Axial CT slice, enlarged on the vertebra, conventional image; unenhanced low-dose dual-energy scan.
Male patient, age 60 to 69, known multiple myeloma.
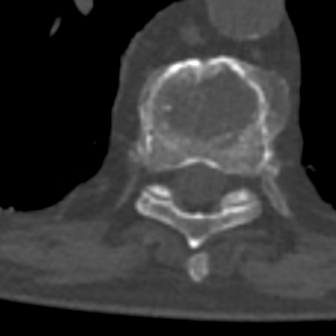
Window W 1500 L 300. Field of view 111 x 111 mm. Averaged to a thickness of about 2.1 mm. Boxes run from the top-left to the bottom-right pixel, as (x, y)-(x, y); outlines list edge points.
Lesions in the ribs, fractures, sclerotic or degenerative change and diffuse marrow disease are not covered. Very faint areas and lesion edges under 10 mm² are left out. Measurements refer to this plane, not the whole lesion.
Thoracic spine.
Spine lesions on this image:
31 x 25 mm osteolytic lesion, outline (224, 68) (237, 74) (255, 95) (252, 121) (231, 146) (227, 145) (230, 132) (202, 139) (174, 128) (165, 116) (172, 108) (166, 91) (178, 82) (196, 84); mean about 30 HU.
Total: one osteolytic lesion.